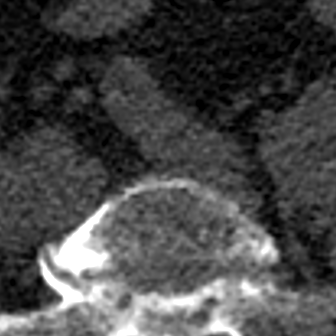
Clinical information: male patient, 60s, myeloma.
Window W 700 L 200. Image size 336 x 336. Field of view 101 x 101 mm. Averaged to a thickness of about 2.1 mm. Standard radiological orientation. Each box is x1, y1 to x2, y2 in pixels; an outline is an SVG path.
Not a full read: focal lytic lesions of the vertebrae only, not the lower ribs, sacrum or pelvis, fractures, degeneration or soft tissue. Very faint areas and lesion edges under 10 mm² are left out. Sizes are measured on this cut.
Axial CT of the spine, zoomed in, conventional image; low-dose, no contrast.
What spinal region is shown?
Lumbar spine.
The vertebra's cross-section is at x1=47 y1=178 x2=277 y2=275.
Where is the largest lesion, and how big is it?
No lytic lesion is recorded on this cut.